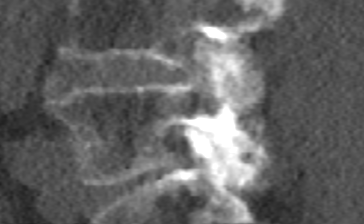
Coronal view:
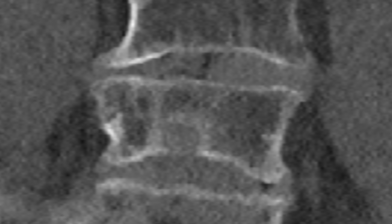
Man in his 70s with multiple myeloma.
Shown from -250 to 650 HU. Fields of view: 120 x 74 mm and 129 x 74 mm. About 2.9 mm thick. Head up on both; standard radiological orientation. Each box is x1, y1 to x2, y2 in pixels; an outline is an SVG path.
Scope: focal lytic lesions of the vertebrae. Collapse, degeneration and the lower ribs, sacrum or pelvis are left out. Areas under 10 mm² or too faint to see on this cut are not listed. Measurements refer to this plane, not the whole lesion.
Two enlarged CT reformats of a vertebra, sagittal then coronal, virtual monoenergetic reconstruction at 80 keV; non-contrast, dual-layer spectral CT.
Region: lumbar spine.
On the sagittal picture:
Osteolytic lesion, 15 x 9 mm, seen as 2 separate areas, of which the first was measured, x1=93 y1=98 x2=135 y2=130 and x1=123 y1=131 x2=131 y2=149.
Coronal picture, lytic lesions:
- Osteolytic lesion, partly visible, at x1=134 y1=0 x2=189 y2=46.
- Osteolytic lesion, 9 x 7 mm, seen as 2 separate areas, of which the first was measured, x1=125 y1=118 x2=145 y2=144 and x1=137 y1=98 x2=148 y2=110.
- Osteolytic lesion, 13 x 9 mm, seen as 2 separate areas, of which the first was measured, x1=247 y1=96 x2=281 y2=129 and x1=250 y1=129 x2=260 y2=149.